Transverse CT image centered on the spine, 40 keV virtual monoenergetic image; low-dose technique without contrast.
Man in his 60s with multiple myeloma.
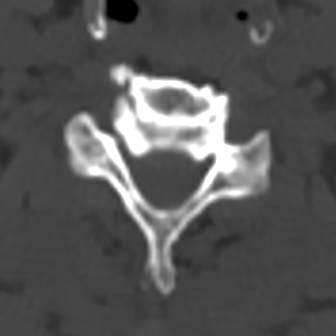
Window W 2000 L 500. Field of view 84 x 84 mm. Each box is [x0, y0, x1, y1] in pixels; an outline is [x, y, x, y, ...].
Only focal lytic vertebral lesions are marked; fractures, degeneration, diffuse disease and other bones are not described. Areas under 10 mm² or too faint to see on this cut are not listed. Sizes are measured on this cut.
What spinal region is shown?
Region: cervical spine.
Levels in the slice: C5 and C6.
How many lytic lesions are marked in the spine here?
One focal lytic lesion.
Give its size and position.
8 by 5 mm focal lytic lesion, at [156, 92, 185, 110].